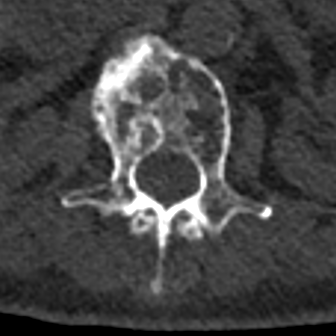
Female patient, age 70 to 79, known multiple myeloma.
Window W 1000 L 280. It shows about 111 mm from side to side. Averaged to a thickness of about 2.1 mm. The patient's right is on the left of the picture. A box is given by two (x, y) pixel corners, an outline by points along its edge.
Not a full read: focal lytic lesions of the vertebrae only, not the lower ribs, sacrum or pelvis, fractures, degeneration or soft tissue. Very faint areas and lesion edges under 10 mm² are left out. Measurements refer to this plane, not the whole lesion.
Transverse CT image centered on the spine, standard (polyenergetic) image; low-dose, no contrast.
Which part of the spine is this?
Region: thoracic and lumbar spine.
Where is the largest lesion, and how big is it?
Lytic lesion, 3.6 x 1.4 cm, outline (176, 62) (183, 62) (187, 68) (206, 75) (217, 93) (215, 105) (219, 109) (216, 124) (220, 152) (209, 165) (204, 161) (203, 135) (190, 135) (186, 131) (192, 124) (186, 116) (187, 112) (202, 109) (207, 101) (192, 93) (189, 79) (183, 70) (179, 72) (178, 91) (172, 91) (168, 70).
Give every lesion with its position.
- Lytic lesion, 1.2 x 0.6 cm, at (118, 104)-(135, 137).
- Lytic lesion, 0.8 x 0.7 cm, at (139, 75)-(161, 100).
- Lytic lesion, 3.6 x 1.4 cm, outline (176, 62) (183, 62) (187, 68) (206, 75) (217, 93) (215, 105) (219, 109) (216, 124) (220, 152) (209, 165) (204, 161) (203, 135) (190, 135) (186, 131) (192, 124) (186, 116) (187, 112) (202, 109) (207, 101) (192, 93) (189, 79) (183, 70) (179, 72) (178, 91) (172, 91) (168, 70).
- Lytic lesion, 0.6 x 0.5 cm, at (208, 201)-(223, 218).